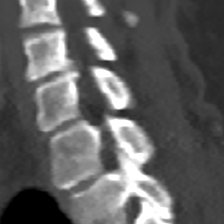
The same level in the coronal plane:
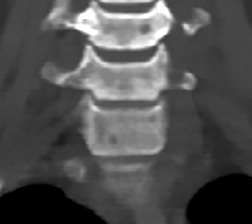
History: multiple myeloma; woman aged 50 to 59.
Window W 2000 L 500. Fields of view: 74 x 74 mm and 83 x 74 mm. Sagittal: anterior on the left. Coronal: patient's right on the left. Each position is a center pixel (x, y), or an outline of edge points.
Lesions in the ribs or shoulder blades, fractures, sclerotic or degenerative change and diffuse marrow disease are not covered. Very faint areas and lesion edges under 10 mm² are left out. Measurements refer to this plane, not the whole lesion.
Sagittal and coronal CT close-ups of one vertebra, virtual monoenergetic reconstruction at 40 keV; unenhanced low-dose dual-energy scan.
Region: cervical and thoracic spine.
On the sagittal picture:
- 0.9 x 0.5 cm lytic lesion, at center (50, 104).
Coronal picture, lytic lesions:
0.9 x 0.4 cm lytic lesion, at center (100, 128).
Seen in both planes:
Sagittal center (50, 104) matches coronal center (100, 128); AP 5 mm, transverse 4 mm, craniocaudal 9 mm.